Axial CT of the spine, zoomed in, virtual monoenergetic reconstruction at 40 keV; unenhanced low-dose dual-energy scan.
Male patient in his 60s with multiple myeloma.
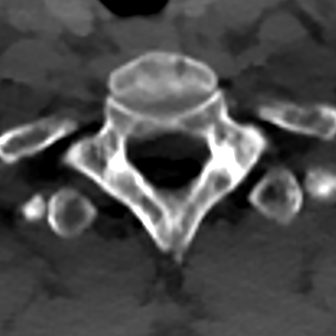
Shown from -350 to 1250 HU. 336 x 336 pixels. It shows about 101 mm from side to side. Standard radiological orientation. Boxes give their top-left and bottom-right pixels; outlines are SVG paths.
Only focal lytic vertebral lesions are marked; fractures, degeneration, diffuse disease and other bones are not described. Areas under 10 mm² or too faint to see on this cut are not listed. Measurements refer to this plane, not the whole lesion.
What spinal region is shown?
Region: cervical and thoracic spine.
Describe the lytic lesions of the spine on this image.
No lytic lesion is recorded on this cut.